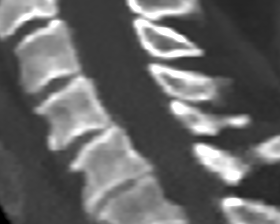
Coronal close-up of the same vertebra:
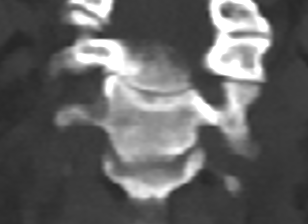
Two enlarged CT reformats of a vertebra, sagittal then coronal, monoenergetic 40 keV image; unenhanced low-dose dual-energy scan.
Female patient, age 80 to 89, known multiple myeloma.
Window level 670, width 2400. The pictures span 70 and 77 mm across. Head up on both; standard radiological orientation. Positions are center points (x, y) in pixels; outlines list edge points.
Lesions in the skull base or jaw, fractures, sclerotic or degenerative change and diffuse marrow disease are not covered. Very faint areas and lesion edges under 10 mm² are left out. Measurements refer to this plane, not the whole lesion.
Region: cervical spine.
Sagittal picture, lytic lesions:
No focal lytic lesion is marked on this image.
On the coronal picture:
No lytic lesion was outlined on this cut.